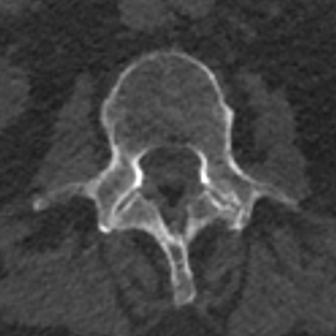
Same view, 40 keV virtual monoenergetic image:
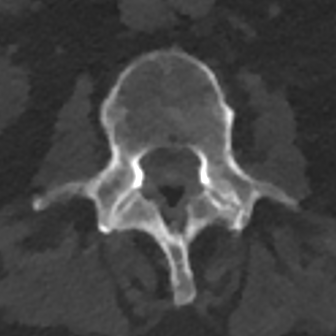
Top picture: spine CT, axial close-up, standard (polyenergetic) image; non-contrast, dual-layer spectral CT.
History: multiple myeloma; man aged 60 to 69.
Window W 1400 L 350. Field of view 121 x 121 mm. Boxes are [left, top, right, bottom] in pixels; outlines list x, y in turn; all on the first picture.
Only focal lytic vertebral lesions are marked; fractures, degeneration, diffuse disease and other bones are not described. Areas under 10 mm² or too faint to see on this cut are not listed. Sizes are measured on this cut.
Region: lumbar spine.
The vertebra's cross-section is at [33, 50, 295, 233].
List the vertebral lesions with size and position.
No lytic lesion is recorded on this cut.